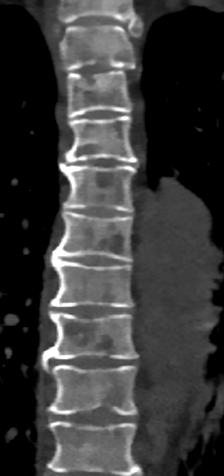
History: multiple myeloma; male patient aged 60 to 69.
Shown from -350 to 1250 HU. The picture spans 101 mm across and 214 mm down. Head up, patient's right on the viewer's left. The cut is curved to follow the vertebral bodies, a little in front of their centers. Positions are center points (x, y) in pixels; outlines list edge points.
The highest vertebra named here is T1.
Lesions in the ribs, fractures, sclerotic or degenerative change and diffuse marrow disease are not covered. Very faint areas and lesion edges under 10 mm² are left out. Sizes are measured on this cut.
Coronal CT reformat of the spine, virtual monoenergetic reconstruction at 40 keV; low-dose technique without contrast.
Levels shown: T1 to T10.
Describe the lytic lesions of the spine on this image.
- Osteolytic lesion, 6 x 4 mm, at center (124, 8).
- Osteolytic lesion, 7 x 5 mm, seen as 2 separate areas, of which the first was measured, center (83, 55) and center (70, 41).
- Osteolytic lesion, 8 x 5 mm, at center (123, 55).
- Osteolytic lesion, 20 x 8 mm, at center (104, 97).
- Osteolytic lesion, 9 x 5 mm, at center (85, 149).
- Osteolytic lesion, 5 x 2 mm, at center (89, 126).
- Osteolytic lesion, 8 x 4 mm, at center (117, 129).
- Osteolytic lesion, 11 x 7 mm, seen as 2 separate areas, of which the first was measured, center (105, 179) and center (119, 192).
- Osteolytic lesion, 5 x 5 mm, at center (88, 232).
- Osteolytic lesion, 12 x 9 mm, at center (110, 243).
- Osteolytic lesion, 7 x 6 mm, at center (108, 295).
- Osteolytic lesion, 13 x 7 mm, seen as 2 separate areas, of which the first was measured, center (78, 329) and center (81, 340).
- Osteolytic lesion, 11 x 8 mm, at center (106, 345).
- Osteolytic lesion, 12 x 9 mm, at center (113, 395).